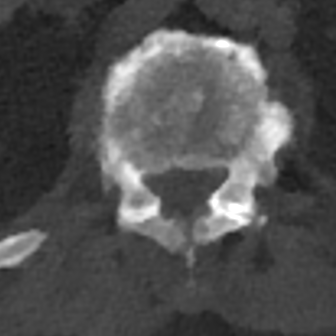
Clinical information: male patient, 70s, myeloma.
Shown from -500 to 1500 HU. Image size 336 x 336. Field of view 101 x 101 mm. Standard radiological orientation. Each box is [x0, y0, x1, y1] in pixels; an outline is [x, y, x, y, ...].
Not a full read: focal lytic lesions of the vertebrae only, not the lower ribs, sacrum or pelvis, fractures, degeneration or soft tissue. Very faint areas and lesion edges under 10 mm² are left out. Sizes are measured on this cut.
Transverse CT image centered on the spine, virtual monoenergetic reconstruction at 40 keV; non-contrast, dual-layer spectral CT.
The slice lies in the thoracic and lumbar spine.
Levels in the slice: T12 and L1.
L1 lies at [102, 30, 293, 225].
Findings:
No lytic lesion was outlined on this cut.